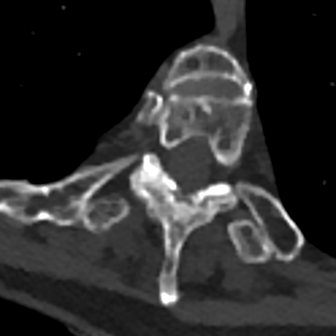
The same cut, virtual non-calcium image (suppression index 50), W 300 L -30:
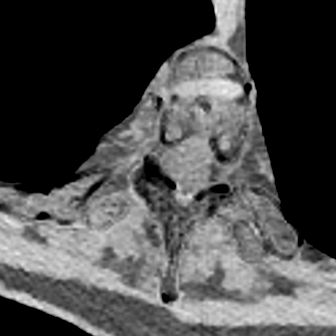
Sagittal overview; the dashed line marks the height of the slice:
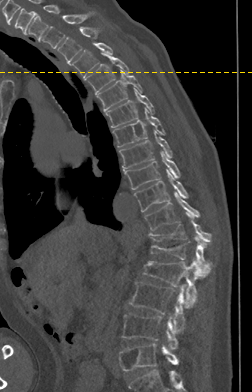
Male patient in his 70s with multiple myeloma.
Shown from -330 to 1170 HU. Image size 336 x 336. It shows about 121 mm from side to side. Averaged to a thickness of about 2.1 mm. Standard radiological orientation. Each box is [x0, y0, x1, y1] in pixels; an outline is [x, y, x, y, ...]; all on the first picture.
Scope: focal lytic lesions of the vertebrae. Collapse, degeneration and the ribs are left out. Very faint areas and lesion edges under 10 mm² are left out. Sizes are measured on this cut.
Top picture: spine CT, axial close-up, virtual monoenergetic reconstruction at 40 keV; unenhanced low-dose dual-energy scan.
The slice cuts parts of T3, T4 and T5.
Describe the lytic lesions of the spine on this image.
0.5 x 0.4 cm lytic lesion, at [187, 57, 199, 70]. Lytic lesion, 0.6 x 0.5 cm, at [209, 54, 223, 67]. Lytic lesion, 1.2 x 0.7 cm, outline [217, 120, 223, 120, 224, 126, 229, 129, 228, 148, 218, 146, 224, 137, 220, 127, 215, 132, 210, 132, 206, 128, 210, 122].
Summary: three lytic lesions. Largest: 1.2 x 0.7 cm.